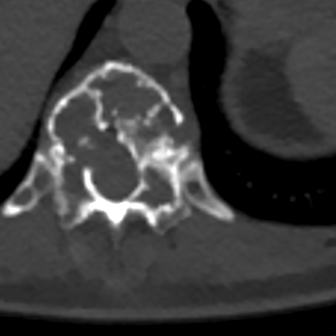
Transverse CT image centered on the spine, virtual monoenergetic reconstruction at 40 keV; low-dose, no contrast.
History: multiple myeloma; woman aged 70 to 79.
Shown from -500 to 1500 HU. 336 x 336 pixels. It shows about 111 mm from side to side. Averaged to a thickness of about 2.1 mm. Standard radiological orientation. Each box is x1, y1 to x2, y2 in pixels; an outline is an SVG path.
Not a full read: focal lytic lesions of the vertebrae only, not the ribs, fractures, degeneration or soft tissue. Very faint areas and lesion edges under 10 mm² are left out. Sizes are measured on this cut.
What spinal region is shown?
The slice lies in the thoracic spine.
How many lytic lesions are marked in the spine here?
One lytic lesion.
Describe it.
Lytic lesion, 34 x 13 mm, seen as 3 separate areas, of which the first was measured, outline M80 96L87 97L95 109L92 113V132L84 133L78 138L84 156L81 180L86 197L76 198L64 189V168L75 160V156L67 153L64 142L55 132V118L71 99Z, x1=92 y1=72 x2=160 y2=123 and outline M163 105L168 107L173 121L181 130V135L174 139L166 131H162L159 136L151 139L139 136L138 129L141 126L149 127L156 122Z.